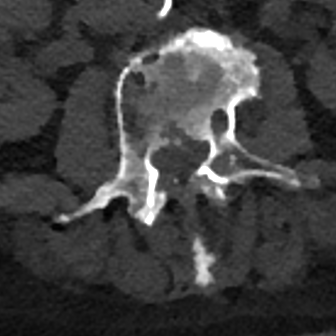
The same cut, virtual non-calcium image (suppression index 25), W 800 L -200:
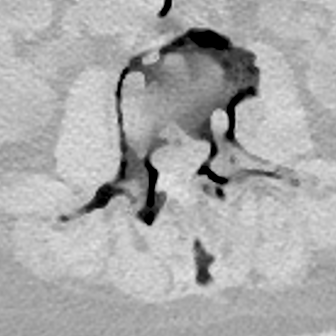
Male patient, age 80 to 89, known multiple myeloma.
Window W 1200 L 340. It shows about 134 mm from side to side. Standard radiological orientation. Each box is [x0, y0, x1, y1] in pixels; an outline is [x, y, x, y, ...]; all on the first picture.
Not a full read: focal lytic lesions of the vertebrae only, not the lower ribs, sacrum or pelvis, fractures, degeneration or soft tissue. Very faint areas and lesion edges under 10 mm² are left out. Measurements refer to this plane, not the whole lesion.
Top picture: transverse CT image centered on the spine, 40 keV virtual monoenergetic image; non-contrast, dual-layer spectral CT.
The slice lies in the lumbar spine.
Findings:
Lytic lesion, 1.6 x 0.8 cm, seen as 2 separate areas, of which the first was measured, outline [126, 103, 134, 107, 136, 111, 136, 125, 144, 130, 144, 135, 140, 139, 125, 131, 123, 104] and outline [131, 72, 141, 72, 143, 74, 146, 92, 139, 93, 137, 91, 139, 87, 133, 84, 131, 95, 127, 99, 123, 97, 123, 84, 126, 76]. Lytic lesion, 0.7 x 0.4 cm, at [142, 53, 158, 63]. Lytic lesion, 1.1 x 0.7 cm, outline [220, 108, 227, 115, 227, 127, 223, 132, 216, 134, 211, 127, 211, 116, 214, 111].
Total: three lytic lesions. The largest measures 1.6 x 0.8 cm.